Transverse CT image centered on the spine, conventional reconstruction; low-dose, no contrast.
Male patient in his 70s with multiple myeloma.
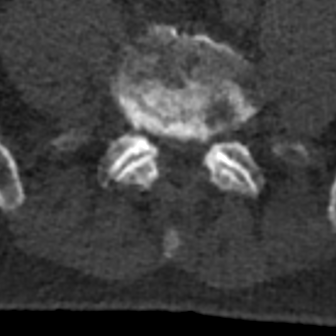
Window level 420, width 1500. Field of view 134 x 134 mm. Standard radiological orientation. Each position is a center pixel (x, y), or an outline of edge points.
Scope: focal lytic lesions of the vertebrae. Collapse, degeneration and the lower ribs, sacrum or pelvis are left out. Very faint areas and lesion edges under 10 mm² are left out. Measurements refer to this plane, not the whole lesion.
The slice lies in the lumbar spine.
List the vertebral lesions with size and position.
[{"label": "focal lytic lesion", "size": "0.8 x 0.6 cm", "location": "center (190, 62)"}]